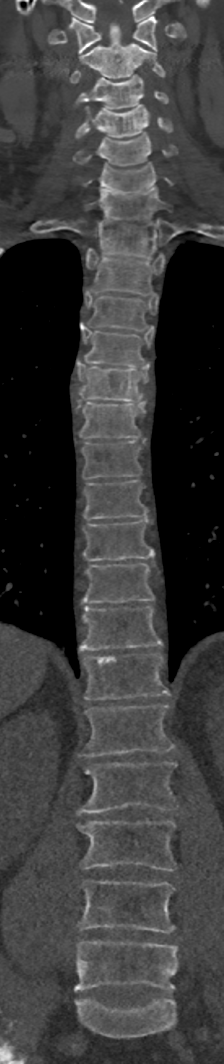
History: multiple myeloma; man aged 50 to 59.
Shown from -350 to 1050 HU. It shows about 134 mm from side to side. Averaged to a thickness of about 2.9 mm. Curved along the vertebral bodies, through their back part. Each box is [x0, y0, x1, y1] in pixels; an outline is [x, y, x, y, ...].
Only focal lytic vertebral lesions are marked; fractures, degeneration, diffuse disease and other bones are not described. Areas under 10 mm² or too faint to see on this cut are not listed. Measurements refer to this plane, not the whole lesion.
Coronal reconstruction of a spine CT, conventional reconstruction; non-contrast, dual-layer spectral CT.
Vertebrae in view: C1 to L5.
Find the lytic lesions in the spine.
Osteolytic lesion, 7 x 3 mm, at [148, 227, 153, 237]. 5 x 3 mm osteolytic lesion, at [99, 275, 106, 280]. 7 x 5 mm osteolytic lesion, at [94, 450, 102, 461]. 10 x 5 mm osteolytic lesion, at [89, 507, 103, 515]. 14 x 6 mm osteolytic lesion, at [87, 528, 106, 545]; about 80 HU inside. 6 x 5 mm osteolytic lesion, at [91, 547, 99, 555].
Summary: six osteolytic lesions. Largest: 14 x 6 mm.